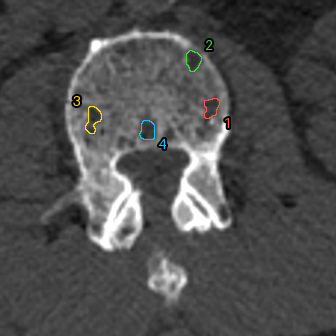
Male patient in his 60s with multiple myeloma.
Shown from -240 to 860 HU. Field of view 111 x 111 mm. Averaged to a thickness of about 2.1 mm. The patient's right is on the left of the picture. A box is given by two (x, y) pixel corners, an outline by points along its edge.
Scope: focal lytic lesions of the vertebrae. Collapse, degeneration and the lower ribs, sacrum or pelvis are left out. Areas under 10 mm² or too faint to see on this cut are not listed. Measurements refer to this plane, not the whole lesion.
Axial CT slice, enlarged on the vertebra, standard (polyenergetic) image; low-dose technique without contrast.
The slice lies in the lumbar spine.
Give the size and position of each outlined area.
1. 7 x 4 mm focal lytic lesion, at (205, 99)-(218, 117).
2. 6 x 4 mm focal lytic lesion, at (187, 51)-(200, 70).
3. 8 x 4 mm focal lytic lesion, at (86, 107)-(100, 132).
4. 6 x 4 mm focal lytic lesion, at (140, 121)-(153, 138).